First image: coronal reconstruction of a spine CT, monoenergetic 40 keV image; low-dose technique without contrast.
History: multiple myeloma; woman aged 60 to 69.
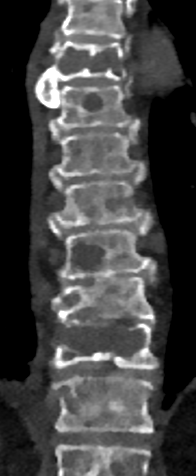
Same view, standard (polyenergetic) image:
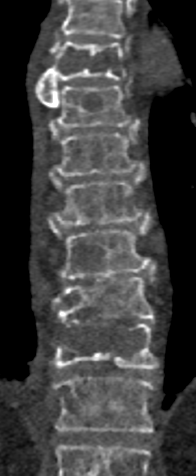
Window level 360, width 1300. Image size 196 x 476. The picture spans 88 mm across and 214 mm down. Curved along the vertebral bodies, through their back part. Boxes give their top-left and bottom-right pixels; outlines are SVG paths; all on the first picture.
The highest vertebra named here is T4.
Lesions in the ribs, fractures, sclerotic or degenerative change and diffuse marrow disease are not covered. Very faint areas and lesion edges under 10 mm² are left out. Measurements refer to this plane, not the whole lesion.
Levels shown: T4 to L1.
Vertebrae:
T4: x1=62 y1=0 x2=124 y2=38
T5: x1=47 y1=41 x2=126 y2=79
T6: x1=58 y1=85 x2=129 y2=127
T7: x1=58 y1=133 x2=135 y2=175
T8: x1=58 y1=181 x2=141 y2=226
T9: x1=62 y1=230 x2=149 y2=277
T10: x1=53 y1=277 x2=153 y2=319
T11: x1=53 y1=321 x2=158 y2=368
T12: x1=53 y1=376 x2=154 y2=432
L1: x1=55 y1=445 x2=150 y2=475
Spine lesions on this image:
[{"label": "focal lytic lesion", "size": "6 x 4 mm", "location": "x1=84 y1=4 x2=93 y2=12"},
{"label": "focal lytic lesion", "size": "5 x 3 mm", "location": "x1=105 y1=8 x2=115 y2=15"},
{"label": "focal lytic lesion", "size": "30 x 13 mm", "location": "outline M68 47L74 50H85L89 52L91 57L108 48L114 49L122 74L117 75L110 69L91 72L88 68H81L77 72L62 73L57 62Z"},
{"label": "focal lytic lesion", "size": "9 x 8 mm", "location": "in 2 parts (size of the first), x1=83 y1=93 x2=102 y2=111 and x1=67 y1=109 x2=75 y2=117"},
{"label": "focal lytic lesion", "size": "8 x 6 mm", "location": "x1=68 y1=140 x2=81 y2=155"},
{"label": "focal lytic lesion", "size": "13 x 7 mm", "location": "x1=105 y1=195 x2=132 y2=211"},
{"label": "focal lytic lesion", "size": "16 x 13 mm", "location": "x1=71 y1=241 x2=104 y2=272"},
{"label": "focal lytic lesion", "size": "8 x 5 mm", "location": "x1=64 y1=293 x2=78 y2=306"},
{"label": "focal lytic lesion", "size": "6 x 3 mm", "location": "x1=105 y1=286 x2=117 y2=294"},
{"label": "focal lytic lesion", "size": "38 x 16 mm", "location": "outline M73 326L140 329L144 336L143 346L130 356H120L113 351H97L90 355L77 352L75 356L65 360L62 354L72 349L62 342V335L64 329Z"},
{"label": "focal lytic lesion", "size": "14 x 9 mm", "location": "in 2 parts (size of the first), outline M93 376L99 377V380L104 381L102 385L106 388L105 392L90 390L87 392V396L77 395L75 390H81L82 388L76 386L82 385L84 380L95 382L98 379Z and x1=58 y1=386 x2=77 y2=414"},
{"label": "focal lytic lesion", "size": "partly shown", "location": "in 2 parts, x1=99 y1=454 x2=145 y2=475 and x1=62 y1=450 x2=80 y2=467"}]